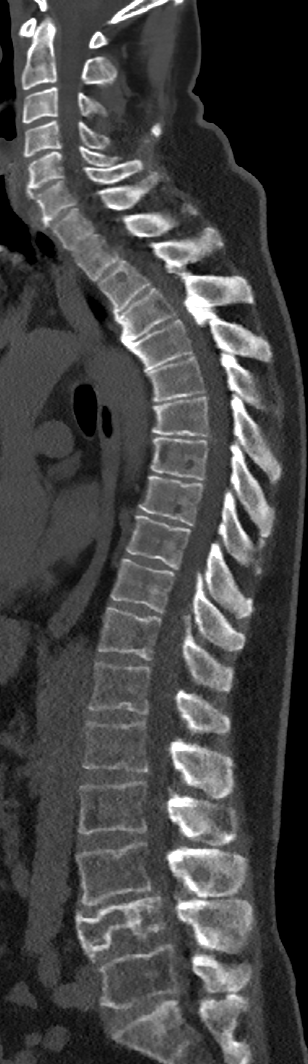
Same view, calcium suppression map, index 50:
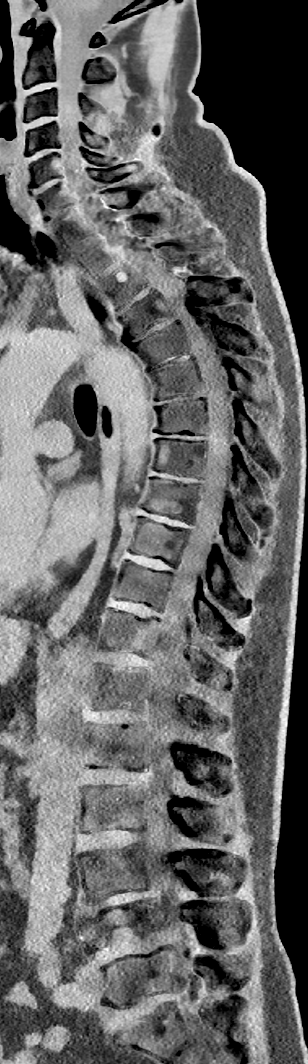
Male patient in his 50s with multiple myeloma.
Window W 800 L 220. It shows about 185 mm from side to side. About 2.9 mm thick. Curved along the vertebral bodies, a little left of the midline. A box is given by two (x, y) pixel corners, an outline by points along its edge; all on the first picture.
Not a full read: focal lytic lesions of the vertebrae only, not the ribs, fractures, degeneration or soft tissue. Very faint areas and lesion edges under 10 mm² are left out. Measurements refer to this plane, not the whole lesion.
Top picture: spine CT, sagittal reformat, monoenergetic 80 keV image; non-contrast, dual-layer spectral CT.
Vertebrae in view: C1 to L5.
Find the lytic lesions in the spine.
4 mm focal osteolytic lesion, at (95, 261)-(99, 267). 7 mm focal osteolytic lesion, at (116, 271)-(127, 281). 9 mm focal osteolytic lesion, at (156, 301)-(167, 311). 13 mm focal osteolytic lesion, at (159, 444)-(169, 464). 8 mm focal osteolytic lesion, at (185, 460)-(196, 469). Focal osteolytic lesion, 6 mm, at (174, 505)-(181, 512). 12 mm focal osteolytic lesion, at (133, 629)-(144, 647). 19 mm focal osteolytic lesion, at (84, 800)-(98, 829). 28 mm focal osteolytic lesion, outline (115, 910) (119, 910) (124, 914) (124, 921) (122, 923) (107, 925) (100, 924) (96, 928) (96, 933) (92, 938) (87, 938) (84, 935) (84, 932) (91, 929) (95, 924) (101, 922) (108, 913) (111, 913). Focal osteolytic lesion, 15 mm, at (138, 910)-(160, 932). 21 mm focal osteolytic lesion, at (154, 956)-(169, 989).
In all, eleven focal osteolytic lesions on this image. The largest measures 28 mm.